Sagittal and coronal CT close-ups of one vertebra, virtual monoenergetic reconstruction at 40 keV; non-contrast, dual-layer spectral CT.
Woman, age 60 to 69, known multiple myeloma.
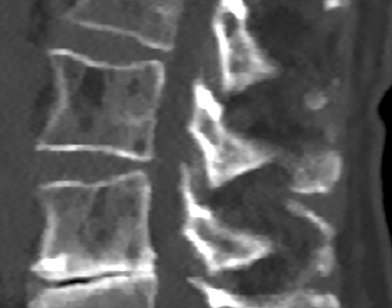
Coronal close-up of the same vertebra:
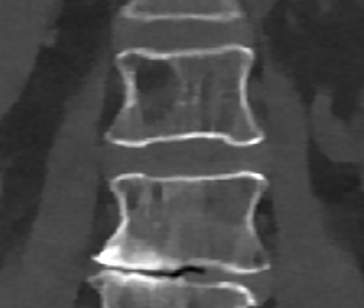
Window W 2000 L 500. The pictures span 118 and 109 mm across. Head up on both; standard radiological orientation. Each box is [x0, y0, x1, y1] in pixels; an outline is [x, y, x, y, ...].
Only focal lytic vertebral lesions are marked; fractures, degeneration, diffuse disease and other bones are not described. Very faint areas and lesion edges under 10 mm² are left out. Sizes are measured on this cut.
Region: lumbar spine.
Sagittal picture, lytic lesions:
Focal lytic lesion, partly shown, at [120, 0, 143, 17]. 22 x 12 mm focal lytic lesion, at [65, 61, 106, 132]. Focal lytic lesion, 5 x 4 mm, at [126, 78, 140, 95]. 13 x 5 mm focal lytic lesion, outline [100, 187, 108, 189, 104, 197, 104, 220, 100, 223, 102, 227, 98, 228, 96, 224, 100, 217, 89, 213].
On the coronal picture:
22 x 13 mm focal lytic lesion, at [130, 56, 177, 125]. Focal lytic lesion, 7 x 3 mm, in 2 parts (size of the first), [201, 84, 210, 106] and [215, 120, 230, 130]. Focal lytic lesion, 10 x 7 mm, in 2 parts (size of the first), [120, 180, 142, 212] and [152, 182, 162, 206].
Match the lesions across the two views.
The lesion at [65, 61, 106, 132] (sagittal) is the one at [130, 56, 177, 125] (coronal): 12 mm front to back, 14 mm side to side, 21 mm tall.